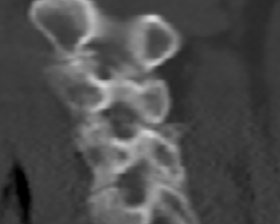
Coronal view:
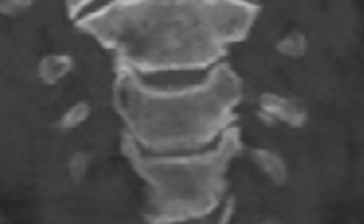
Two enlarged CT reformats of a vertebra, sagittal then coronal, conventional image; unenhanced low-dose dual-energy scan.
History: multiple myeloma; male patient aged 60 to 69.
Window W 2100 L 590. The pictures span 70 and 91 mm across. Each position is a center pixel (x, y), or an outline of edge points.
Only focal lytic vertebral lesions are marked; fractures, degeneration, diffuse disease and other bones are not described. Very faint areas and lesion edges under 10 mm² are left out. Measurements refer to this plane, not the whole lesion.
The pictures show the cervical spine.
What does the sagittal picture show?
- Focal lytic lesion, 0.9 x 0.5 cm, outline (50, 15) (63, 15) (68, 19) (70, 27) (77, 33) (73, 42) (59, 41) (46, 24).
- Focal lytic lesion, 0.6 x 0.4 cm, at center (78, 92).
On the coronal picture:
- Focal lytic lesion, 0.7 x 0.6 cm, outline (134, 27) (147, 39) (147, 46) (141, 55) (132, 54) (122, 40).
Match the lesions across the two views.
Sagittal center (61, 29) matches coronal center (134, 41); AP 8 mm, transverse 6 mm, craniocaudal 7 mm.